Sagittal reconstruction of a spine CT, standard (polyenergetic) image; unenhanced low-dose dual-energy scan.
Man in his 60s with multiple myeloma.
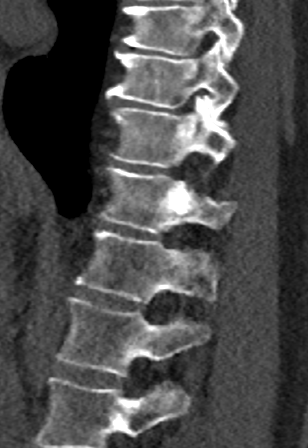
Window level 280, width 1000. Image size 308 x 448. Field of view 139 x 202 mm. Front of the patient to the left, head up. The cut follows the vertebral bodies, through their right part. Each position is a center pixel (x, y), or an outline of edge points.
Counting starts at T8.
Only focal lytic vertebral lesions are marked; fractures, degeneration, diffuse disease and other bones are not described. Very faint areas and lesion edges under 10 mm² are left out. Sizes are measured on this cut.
Vertebrae in view: T8 to L2.
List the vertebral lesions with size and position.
| Finding | Size | Location |
|---|---|---|
| lytic lesion | 6 by 4 mm | center (148, 68) |